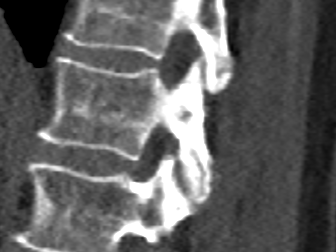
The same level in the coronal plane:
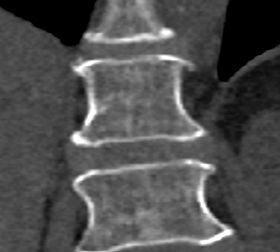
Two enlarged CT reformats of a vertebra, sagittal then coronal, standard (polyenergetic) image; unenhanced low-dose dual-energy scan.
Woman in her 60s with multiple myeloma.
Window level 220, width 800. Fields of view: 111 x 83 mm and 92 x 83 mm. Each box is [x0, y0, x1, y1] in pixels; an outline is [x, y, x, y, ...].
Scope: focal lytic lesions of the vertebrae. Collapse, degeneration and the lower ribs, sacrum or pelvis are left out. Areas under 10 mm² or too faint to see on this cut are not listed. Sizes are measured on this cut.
The pictures show the thoracic and lumbar spine.
Centered on L1. Also in view: T12 and L2.
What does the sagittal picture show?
8 by 6 mm focal osteolytic lesion, at [64, 73, 81, 97].
9 by 7 mm focal osteolytic lesion, at [97, 188, 120, 214]; attenuation near 40 HU.
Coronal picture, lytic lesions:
9 by 7 mm focal osteolytic lesion, at [94, 71, 116, 97]; attenuation near 80 HU.
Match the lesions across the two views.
Sagittal [64, 73, 81, 97] matches coronal [94, 71, 116, 97]; AP 6 mm, transverse 7 mm, craniocaudal 9 mm.